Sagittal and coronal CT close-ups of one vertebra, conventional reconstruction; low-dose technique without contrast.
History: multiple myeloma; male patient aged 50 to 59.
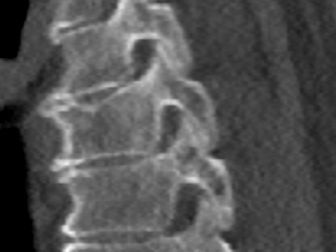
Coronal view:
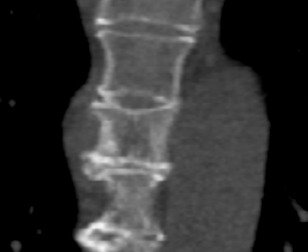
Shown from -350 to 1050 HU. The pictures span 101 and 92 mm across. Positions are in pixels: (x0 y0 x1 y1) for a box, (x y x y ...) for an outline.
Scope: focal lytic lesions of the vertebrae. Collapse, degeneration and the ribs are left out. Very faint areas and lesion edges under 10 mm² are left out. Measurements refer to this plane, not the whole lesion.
Region: thoracic spine.
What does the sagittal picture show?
- 1.8 x 1.0 cm osteolytic lesion, outline (103 107 108 107 112 111 106 118 108 138 105 141 109 142 107 149 96 151 89 140 86 146 78 145 80 156 74 155 72 143 76 132 89 129 96 113).
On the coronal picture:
- 1.2 x 0.9 cm osteolytic lesion, at (118 127 152 158).
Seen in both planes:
The lesion at (72 107 112 156) (sagittal) is the one at (118 127 152 158) (coronal): 12 mm front to back, 10 mm side to side, 15 mm tall.